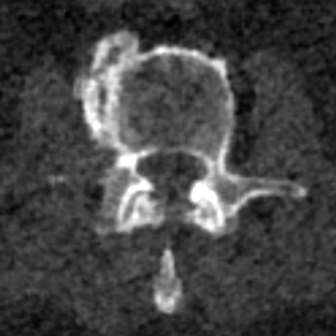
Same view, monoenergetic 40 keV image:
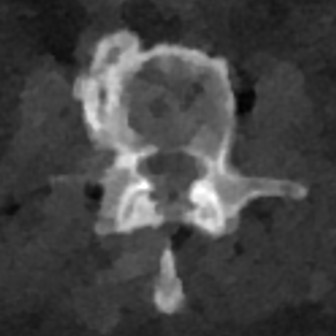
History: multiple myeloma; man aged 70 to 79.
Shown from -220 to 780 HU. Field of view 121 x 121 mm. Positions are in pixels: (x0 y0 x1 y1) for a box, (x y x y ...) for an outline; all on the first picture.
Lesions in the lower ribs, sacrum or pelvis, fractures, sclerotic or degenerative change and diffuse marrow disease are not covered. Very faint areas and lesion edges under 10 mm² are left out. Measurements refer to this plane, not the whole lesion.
Top picture: axial CT slice, enlarged on the vertebra, conventional image; non-contrast, dual-layer spectral CT.
The slice lies in the lumbar spine.
Levels in the slice: L2 and L3.
Findings:
Lytic lesion, 11 mm, outline (145 64 150 64 154 69 161 71 162 77 167 81 166 87 160 84 150 84 145 79 139 78 139 73 144 69).
Lytic lesion, 7 mm, at (150 99 167 117).
Lytic lesion, 12 mm, at (180 83 203 111).